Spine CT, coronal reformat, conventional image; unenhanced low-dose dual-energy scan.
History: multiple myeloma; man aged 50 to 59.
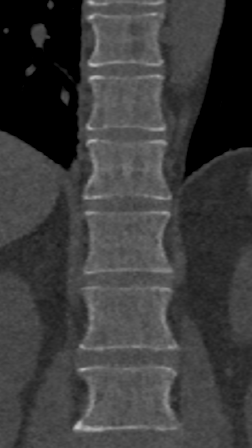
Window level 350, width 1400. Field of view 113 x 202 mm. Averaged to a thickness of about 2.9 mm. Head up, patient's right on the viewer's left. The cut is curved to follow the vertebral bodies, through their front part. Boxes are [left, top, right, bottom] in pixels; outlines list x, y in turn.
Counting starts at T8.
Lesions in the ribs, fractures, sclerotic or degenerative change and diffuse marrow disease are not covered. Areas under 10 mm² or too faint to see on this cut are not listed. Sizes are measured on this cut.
The image shows T8 to L2.
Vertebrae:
T8: [88, 0, 163, 4]; T9: [88, 13, 163, 66]; T10: [86, 75, 165, 130]; T11: [83, 140, 171, 198]; T12: [83, 212, 171, 273]; L1: [79, 286, 178, 349]; L2: [73, 366, 180, 431]
Findings:
[{"label": "focal osteolytic lesion", "size": "0.7 x 0.6 cm", "location": "[129, 22, 142, 36]"},
{"label": "focal osteolytic lesion", "size": "0.8 x 0.6 cm", "location": "[130, 41, 143, 55]"},
{"label": "focal osteolytic lesion", "size": "1.1 x 0.5 cm", "location": "[131, 156, 143, 178]"},
{"label": "focal osteolytic lesion", "size": "0.7 x 0.5 cm", "location": "[96, 332, 106, 344]"}]